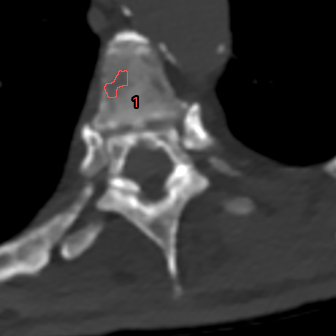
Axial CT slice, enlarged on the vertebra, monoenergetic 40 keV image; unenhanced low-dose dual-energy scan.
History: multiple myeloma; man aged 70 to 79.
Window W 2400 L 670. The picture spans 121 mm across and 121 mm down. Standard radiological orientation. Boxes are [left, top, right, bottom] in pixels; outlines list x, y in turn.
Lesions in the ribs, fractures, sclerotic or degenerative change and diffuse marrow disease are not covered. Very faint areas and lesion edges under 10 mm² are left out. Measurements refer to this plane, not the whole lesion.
Region: thoracic spine.
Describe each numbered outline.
1. 11 mm focal lytic lesion, at [105, 71, 126, 96].